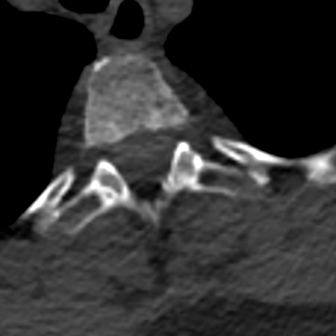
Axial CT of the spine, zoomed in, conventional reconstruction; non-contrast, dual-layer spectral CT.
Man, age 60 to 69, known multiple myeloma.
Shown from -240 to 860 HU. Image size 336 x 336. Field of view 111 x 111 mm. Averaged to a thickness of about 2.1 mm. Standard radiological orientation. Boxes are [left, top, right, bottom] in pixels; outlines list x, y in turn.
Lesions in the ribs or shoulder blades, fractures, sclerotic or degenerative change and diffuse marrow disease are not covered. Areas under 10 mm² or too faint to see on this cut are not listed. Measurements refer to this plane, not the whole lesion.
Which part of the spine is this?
Region: thoracic spine.
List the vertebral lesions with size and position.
No focal lytic lesion is marked on this image.